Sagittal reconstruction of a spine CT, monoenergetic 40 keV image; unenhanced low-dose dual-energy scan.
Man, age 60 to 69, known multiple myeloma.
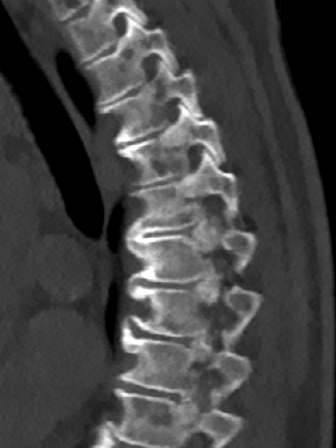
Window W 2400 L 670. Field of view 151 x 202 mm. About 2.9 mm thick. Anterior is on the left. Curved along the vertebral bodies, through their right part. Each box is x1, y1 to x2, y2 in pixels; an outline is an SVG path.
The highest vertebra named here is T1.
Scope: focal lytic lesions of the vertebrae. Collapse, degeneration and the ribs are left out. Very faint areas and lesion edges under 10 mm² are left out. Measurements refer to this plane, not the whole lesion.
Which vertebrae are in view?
Levels shown: T1 to T10.
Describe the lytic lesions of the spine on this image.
- Osteolytic lesion, partly visible, at x1=65 y1=0 x2=79 y2=8.
- Osteolytic lesion, 5 x 4 mm, at x1=123 y1=50 x2=131 y2=59.
- Osteolytic lesion, 10 x 8 mm, at x1=149 y1=107 x2=168 y2=125.
- Osteolytic lesion, 14 x 7 mm, at x1=152 y1=159 x2=182 y2=174.
- Osteolytic lesion, 6 x 3 mm, at x1=180 y1=215 x2=189 y2=223.
- Osteolytic lesion, 12 x 10 mm, at x1=149 y1=404 x2=170 y2=426.